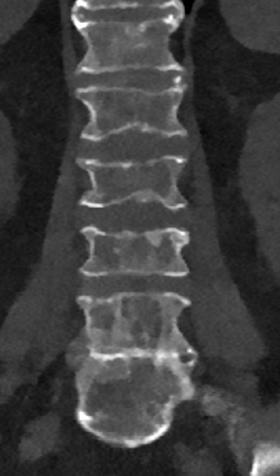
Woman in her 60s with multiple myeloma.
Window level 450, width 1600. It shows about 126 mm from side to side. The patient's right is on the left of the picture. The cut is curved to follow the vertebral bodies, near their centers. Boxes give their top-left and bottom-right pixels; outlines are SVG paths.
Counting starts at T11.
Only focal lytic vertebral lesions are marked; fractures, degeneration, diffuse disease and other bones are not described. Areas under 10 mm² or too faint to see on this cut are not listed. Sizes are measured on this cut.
Coronal reconstruction of a spine CT, 40 keV virtual monoenergetic image; unenhanced low-dose dual-energy scan.
Levels shown: T11 to L5.
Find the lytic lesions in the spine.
Focal lytic lesion, 6 by 4 mm, at x1=162 y1=237 x2=171 y2=249.
Focal lytic lesion, 13 by 10 mm, at x1=90 y1=305 x2=114 y2=330.
Focal lytic lesion, 11 by 8 mm, seen as 3 separate areas, of which the first was measured, x1=137 y1=299 x2=159 y2=316, x1=152 y1=316 x2=161 y2=337 and x1=132 y1=322 x2=140 y2=334.